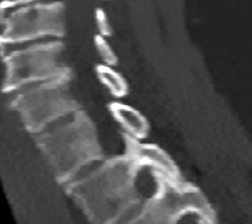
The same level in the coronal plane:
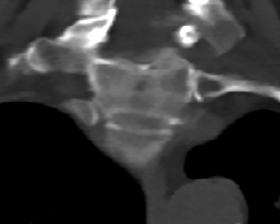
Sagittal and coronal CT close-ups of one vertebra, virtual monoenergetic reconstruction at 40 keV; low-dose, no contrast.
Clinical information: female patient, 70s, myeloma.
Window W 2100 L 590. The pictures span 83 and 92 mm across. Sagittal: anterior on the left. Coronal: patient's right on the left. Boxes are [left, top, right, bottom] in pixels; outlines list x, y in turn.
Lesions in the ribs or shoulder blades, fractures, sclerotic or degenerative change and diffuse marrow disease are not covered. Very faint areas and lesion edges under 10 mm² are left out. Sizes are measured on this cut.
Cervical and thoracic spine.
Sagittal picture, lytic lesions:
0.5 x 0.3 cm focal lytic lesion, at [26, 7, 37, 21]. 0.4 x 0.3 cm focal lytic lesion, at [18, 66, 28, 77].
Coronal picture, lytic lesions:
No focal lytic lesion is marked on this image.